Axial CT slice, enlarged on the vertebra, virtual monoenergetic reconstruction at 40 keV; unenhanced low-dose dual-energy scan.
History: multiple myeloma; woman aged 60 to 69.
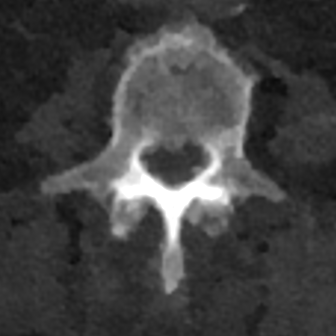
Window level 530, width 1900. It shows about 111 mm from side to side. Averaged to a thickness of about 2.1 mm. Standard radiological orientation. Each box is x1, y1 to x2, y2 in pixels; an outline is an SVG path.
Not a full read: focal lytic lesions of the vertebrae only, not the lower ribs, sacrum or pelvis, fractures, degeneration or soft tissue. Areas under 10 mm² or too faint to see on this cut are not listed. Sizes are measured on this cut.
Region: lumbar spine.
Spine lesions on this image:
[{"label": "osteolytic lesion", "size": "0.8 x 0.3 cm", "location": "x1=133 y1=93 x2=144 y2=115"},
{"label": "osteolytic lesion", "size": "0.8 x 0.4 cm", "location": "x1=169 y1=63 x2=194 y2=74"}]